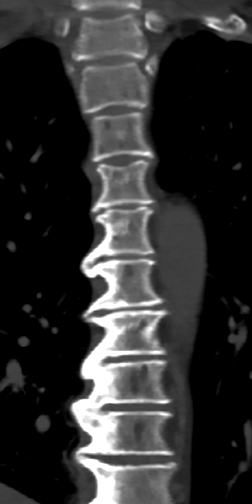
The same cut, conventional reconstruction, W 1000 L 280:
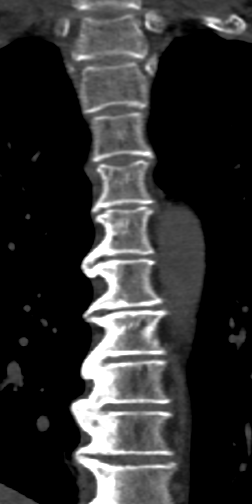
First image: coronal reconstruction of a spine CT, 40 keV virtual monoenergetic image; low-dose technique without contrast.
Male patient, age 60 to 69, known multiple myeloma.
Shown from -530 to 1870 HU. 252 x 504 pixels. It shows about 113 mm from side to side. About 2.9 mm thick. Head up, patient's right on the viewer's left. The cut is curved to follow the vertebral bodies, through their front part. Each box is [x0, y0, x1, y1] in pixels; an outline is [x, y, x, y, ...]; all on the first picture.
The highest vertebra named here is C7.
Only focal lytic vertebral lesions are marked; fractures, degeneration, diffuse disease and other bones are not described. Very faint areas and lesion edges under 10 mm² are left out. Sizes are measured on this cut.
Levels shown: C7 to T10.
Levels:
C7: [73, 0, 140, 10]; T1: [72, 15, 147, 59]; T2: [79, 62, 149, 112]; T3: [91, 112, 151, 160]; T4: [93, 160, 151, 209]; T5: [83, 207, 153, 263]; T6: [83, 258, 161, 311]; T7: [83, 310, 166, 367]; T8: [72, 360, 168, 409]; T9: [73, 410, 170, 454]; T10: [78, 458, 175, 503]
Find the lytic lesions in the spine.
Focal osteolytic lesion, 8 by 5 mm, at [124, 265, 134, 279]. Focal osteolytic lesion, 14 by 10 mm, at [130, 366, 151, 394]. 8 by 4 mm focal osteolytic lesion, at [135, 424, 144, 439].
Total: three focal osteolytic lesions. Largest: 14 by 10 mm.